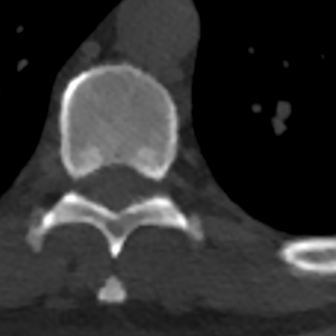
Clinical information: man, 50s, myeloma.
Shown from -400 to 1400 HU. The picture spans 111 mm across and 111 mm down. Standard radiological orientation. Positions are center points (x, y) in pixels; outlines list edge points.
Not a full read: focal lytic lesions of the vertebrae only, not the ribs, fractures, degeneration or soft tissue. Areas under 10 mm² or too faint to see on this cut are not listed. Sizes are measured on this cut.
Axial CT slice, enlarged on the vertebra, 40 keV virtual monoenergetic image; low-dose, no contrast.
Region: thoracic spine.
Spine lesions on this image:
No focal lytic lesion is marked on this image.